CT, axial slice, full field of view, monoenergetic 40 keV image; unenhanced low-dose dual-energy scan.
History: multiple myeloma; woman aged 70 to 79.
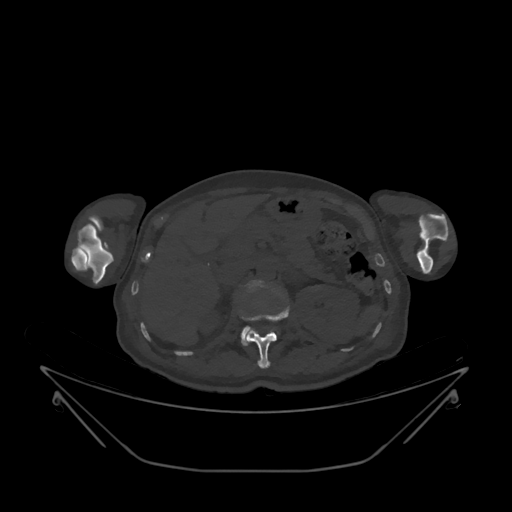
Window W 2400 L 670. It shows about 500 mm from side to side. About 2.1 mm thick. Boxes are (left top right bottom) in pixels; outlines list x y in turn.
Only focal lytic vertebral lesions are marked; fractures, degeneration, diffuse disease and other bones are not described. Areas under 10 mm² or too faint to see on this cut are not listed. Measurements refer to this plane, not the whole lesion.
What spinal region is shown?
Lumbar spine.
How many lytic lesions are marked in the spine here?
No lytic lesion is recorded on this cut.